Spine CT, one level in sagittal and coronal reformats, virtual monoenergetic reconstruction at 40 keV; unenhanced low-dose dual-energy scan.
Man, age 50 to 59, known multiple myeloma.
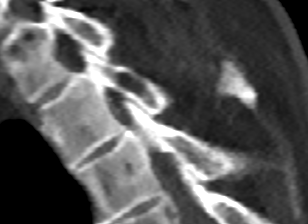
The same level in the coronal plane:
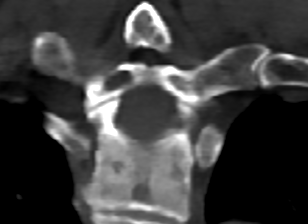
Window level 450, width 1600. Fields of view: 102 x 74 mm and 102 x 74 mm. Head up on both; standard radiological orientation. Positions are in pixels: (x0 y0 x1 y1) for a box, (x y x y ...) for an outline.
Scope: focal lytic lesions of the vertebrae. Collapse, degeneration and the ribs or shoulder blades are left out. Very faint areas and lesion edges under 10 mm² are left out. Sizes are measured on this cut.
The pictures show the thoracic spine.
Centered on T2. Also in view: T1, T3 and T4.
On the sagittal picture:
Focal osteolytic lesion, 1.0 x 0.4 cm, at (118 73 144 93).
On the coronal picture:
0.9 x 0.5 cm focal osteolytic lesion, at (104 70 130 89). Focal osteolytic lesion, 0.6 x 0.5 cm, at (132 183 150 200).
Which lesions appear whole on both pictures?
Sagittal (118 73 144 93) matches coronal (104 70 130 89).